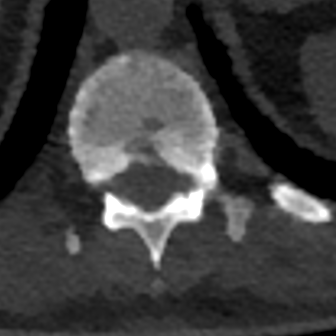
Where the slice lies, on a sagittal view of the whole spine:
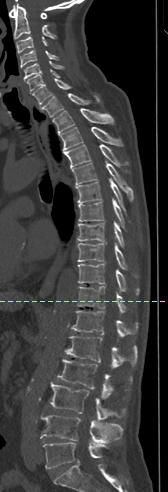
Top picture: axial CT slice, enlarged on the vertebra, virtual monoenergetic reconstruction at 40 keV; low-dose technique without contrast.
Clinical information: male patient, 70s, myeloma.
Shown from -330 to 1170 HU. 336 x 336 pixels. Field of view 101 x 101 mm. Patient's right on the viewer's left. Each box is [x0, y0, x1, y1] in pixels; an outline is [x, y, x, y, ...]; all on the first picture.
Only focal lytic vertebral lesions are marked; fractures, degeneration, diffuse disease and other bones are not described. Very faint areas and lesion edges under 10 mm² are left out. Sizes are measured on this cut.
The slice passes through T11.
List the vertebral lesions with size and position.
0.6 x 0.4 cm focal lytic lesion, at [144, 118, 162, 130].
Total: one focal lytic lesion.